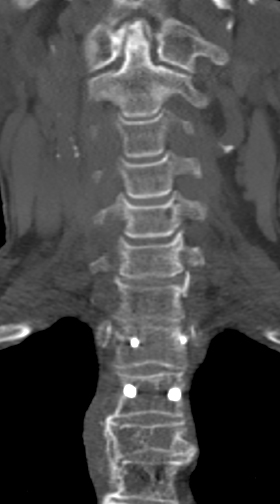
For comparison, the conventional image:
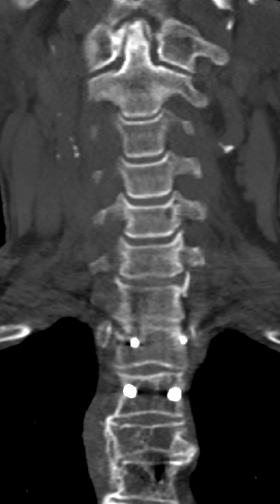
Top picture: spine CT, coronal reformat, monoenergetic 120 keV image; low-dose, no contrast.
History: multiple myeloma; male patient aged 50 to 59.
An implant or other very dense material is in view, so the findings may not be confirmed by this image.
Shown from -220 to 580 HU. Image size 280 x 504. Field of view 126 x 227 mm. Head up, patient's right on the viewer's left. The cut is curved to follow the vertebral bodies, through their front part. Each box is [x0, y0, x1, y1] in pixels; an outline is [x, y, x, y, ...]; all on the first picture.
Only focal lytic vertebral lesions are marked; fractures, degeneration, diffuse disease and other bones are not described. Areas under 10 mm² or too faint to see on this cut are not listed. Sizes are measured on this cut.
The image shows C1 to T4.
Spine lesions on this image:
Osteolytic lesion, 11 mm, at [122, 77, 145, 88]. Osteolytic lesion, 5 mm, at [164, 208, 172, 218]. Osteolytic lesion, 9 mm, at [129, 291, 140, 311]. 5 mm osteolytic lesion, at [122, 402, 132, 412]. 12 mm osteolytic lesion, at [145, 428, 171, 447].
In all, five osteolytic lesions on this image.